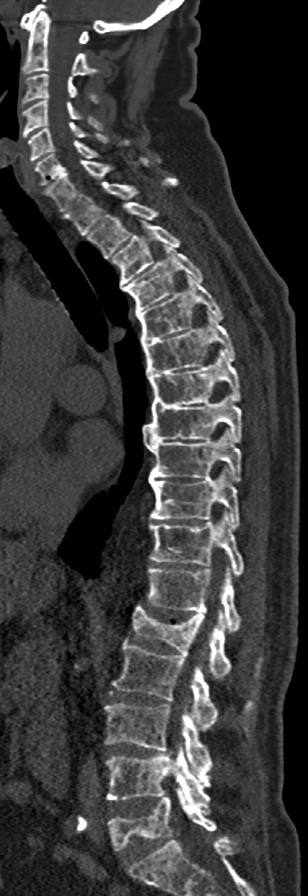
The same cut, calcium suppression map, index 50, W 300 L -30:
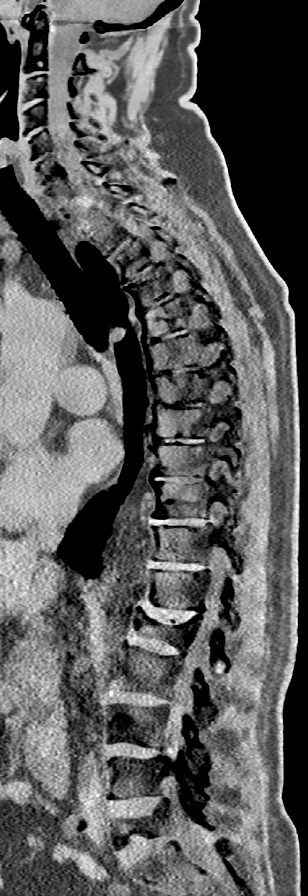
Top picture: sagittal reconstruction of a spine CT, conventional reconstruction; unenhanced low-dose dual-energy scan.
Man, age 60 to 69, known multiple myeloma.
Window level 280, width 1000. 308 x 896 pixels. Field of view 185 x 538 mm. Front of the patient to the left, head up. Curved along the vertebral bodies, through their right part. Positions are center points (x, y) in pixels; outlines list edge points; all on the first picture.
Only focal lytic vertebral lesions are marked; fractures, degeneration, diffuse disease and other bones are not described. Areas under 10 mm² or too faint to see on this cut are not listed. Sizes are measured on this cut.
The image shows C1 to L5.
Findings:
Osteolytic lesion, 7 by 5 mm, at center (37, 48). Osteolytic lesion, 6 by 4 mm, at center (82, 222). 4 by 3 mm osteolytic lesion, at center (108, 244). Osteolytic lesion, 9 by 4 mm, at center (134, 267). Osteolytic lesion, 6 by 3 mm, at center (156, 284). 16 by 11 mm osteolytic lesion, at center (157, 322); about 60 HU inside. 17 by 12 mm osteolytic lesion, outline (157, 344) (160, 344) (167, 352) (173, 355) (175, 359) (175, 364) (173, 366) (171, 366) (170, 363) (166, 362) (166, 359) (168, 357) (167, 355) (165, 355) (161, 360) (160, 365) (162, 368) (159, 368) (157, 366) (157, 364) (152, 358) (152, 353) (155, 352) (155, 347); about 30 HU inside. Osteolytic lesion, 17 by 14 mm, at center (171, 389); about 30 HU inside. Osteolytic lesion, 28 by 15 mm, outline (166, 411) (200, 412) (201, 414) (196, 420) (188, 423) (187, 434) (183, 434) (183, 430) (178, 428) (172, 435) (162, 435) (161, 428) (158, 423) (158, 416) (160, 413) (164, 413); about 30 HU inside. 15 by 12 mm osteolytic lesion, at center (171, 456); about 40 HU inside. 12 by 3 mm osteolytic lesion, at center (162, 538). 8 by 5 mm osteolytic lesion, at center (179, 536). 17 by 8 mm osteolytic lesion, at center (139, 716); about 60 HU inside. 23 by 13 mm osteolytic lesion, seen as 2 separate areas, of which the first was measured, center (126, 779) and center (143, 781); about 60 HU inside. 7 by 5 mm osteolytic lesion, at center (126, 827).
Total: 15 osteolytic lesions. Largest: 28 by 15 mm.